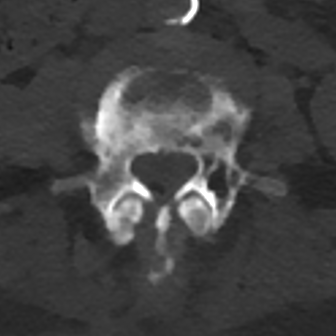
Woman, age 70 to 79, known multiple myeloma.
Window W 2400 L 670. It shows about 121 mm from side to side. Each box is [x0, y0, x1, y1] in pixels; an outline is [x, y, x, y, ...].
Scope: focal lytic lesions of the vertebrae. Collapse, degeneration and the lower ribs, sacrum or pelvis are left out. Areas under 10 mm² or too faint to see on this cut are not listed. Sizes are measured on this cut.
Axial CT of the spine, zoomed in, 40 keV virtual monoenergetic image; unenhanced low-dose dual-energy scan.
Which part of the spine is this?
Lumbar spine.
The slice cuts parts of L3 and L4.
Vertebra: [52, 76, 285, 230].
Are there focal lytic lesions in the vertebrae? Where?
12 x 6 mm lytic lesion, at [210, 164, 225, 197].